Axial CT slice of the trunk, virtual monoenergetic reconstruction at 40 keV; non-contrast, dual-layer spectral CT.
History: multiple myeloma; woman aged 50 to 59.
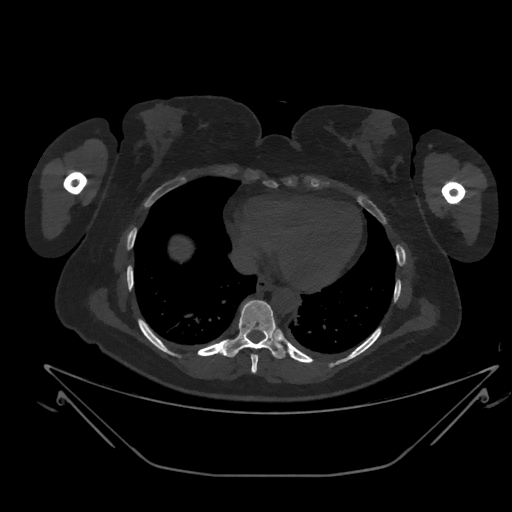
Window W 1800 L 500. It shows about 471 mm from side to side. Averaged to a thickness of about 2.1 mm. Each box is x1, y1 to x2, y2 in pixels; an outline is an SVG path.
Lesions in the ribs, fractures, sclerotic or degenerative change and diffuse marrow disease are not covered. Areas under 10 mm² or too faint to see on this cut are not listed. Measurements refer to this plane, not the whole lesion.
Thoracic spine.
Levels in the slice: T9 and T10.
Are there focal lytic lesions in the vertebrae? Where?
No lytic lesion was outlined on this cut.